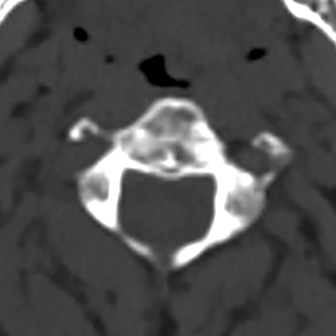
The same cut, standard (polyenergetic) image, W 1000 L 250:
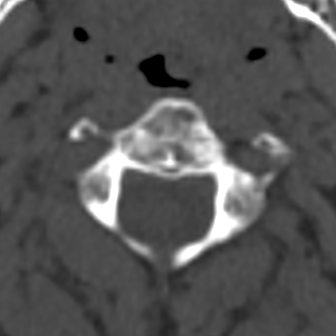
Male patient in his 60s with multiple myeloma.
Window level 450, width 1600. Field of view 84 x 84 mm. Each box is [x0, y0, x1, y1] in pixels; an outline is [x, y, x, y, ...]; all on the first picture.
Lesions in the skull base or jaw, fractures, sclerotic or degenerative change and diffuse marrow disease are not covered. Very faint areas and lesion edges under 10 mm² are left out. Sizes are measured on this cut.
First image: transverse CT image centered on the spine, virtual monoenergetic reconstruction at 40 keV; low-dose technique without contrast.
This is C2.
Vertebra: [70, 98, 288, 261].
Findings:
5 by 3 mm osteolytic lesion, at [172, 145, 189, 160].
Summary: one osteolytic lesion.